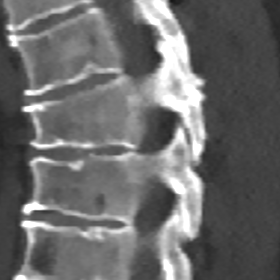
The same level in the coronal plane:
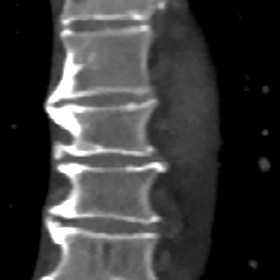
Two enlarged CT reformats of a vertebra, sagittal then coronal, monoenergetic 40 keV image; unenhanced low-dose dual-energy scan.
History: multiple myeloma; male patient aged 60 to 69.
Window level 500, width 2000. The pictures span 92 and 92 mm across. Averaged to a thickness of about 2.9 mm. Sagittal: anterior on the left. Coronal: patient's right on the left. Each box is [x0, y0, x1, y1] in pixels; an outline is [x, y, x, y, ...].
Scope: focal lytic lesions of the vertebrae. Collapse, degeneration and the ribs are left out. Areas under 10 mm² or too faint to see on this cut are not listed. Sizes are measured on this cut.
Region: thoracic spine.
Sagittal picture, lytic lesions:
[{"label": "focal lytic lesion", "size": "4 x 3 mm", "location": "[95, 195, 103, 207]"},
{"label": "focal lytic lesion", "size": "12 x 7 mm", "location": "[33, 239, 53, 274]"}]
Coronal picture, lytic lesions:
[{"label": "focal lytic lesion", "size": "6 x 3 mm", "location": "[102, 243, 110, 259]"}]
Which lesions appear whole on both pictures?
The lesion at [33, 239, 53, 274] (sagittal) is the one at [102, 243, 110, 259] (coronal).